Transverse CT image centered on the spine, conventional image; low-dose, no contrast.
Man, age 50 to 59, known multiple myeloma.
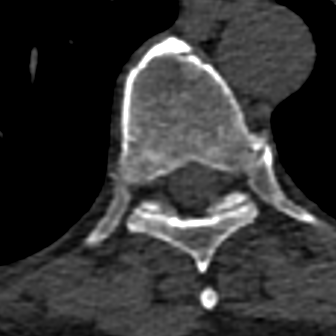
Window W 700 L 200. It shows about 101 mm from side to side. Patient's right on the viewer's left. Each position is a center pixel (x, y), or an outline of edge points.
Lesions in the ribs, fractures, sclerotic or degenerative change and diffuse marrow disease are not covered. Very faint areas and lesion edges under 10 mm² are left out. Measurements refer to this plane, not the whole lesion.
Thoracic spine.
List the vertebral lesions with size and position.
14 mm osteolytic lesion, outline (154, 59) (173, 59) (178, 62) (182, 74) (191, 81) (188, 89) (178, 93) (164, 90) (158, 95) (154, 86) (153, 94) (149, 98) (145, 92) (145, 69).
Summary: one osteolytic lesion.